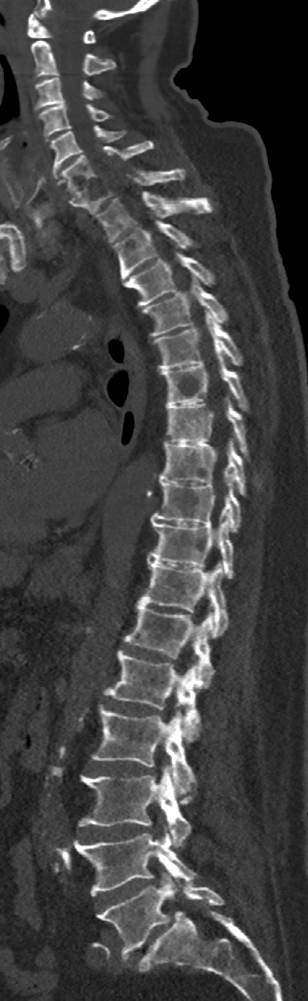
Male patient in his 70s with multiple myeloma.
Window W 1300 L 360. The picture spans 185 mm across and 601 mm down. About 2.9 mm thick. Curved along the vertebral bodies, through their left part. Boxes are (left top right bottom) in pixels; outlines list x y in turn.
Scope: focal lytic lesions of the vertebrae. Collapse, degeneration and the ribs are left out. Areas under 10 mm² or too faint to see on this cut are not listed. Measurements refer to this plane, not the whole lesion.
Sagittal reconstruction of a spine CT, standard (polyenergetic) image; unenhanced low-dose dual-energy scan.
The image shows C1 to L5.
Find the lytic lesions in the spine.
Osteolytic lesion, 9 mm, at (57 113 65 124).
Osteolytic lesion, 7 mm, at (79 165 89 171).
Osteolytic lesion, 23 mm, at (73 176 107 200).
Osteolytic lesion, 7 mm, at (125 240 135 249).
Osteolytic lesion, 14 mm, at (179 375 199 396).
Osteolytic lesion, 7 mm, at (197 468 205 477).
Osteolytic lesion, 14 mm, at (174 489 197 503).
Osteolytic lesion, 9 mm, at (197 537 205 551).
Osteolytic lesion, 7 mm, at (166 572 174 582).